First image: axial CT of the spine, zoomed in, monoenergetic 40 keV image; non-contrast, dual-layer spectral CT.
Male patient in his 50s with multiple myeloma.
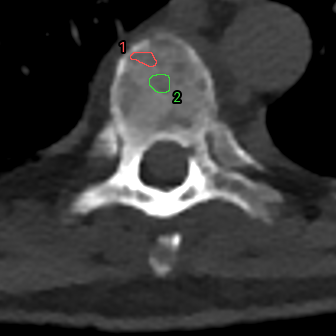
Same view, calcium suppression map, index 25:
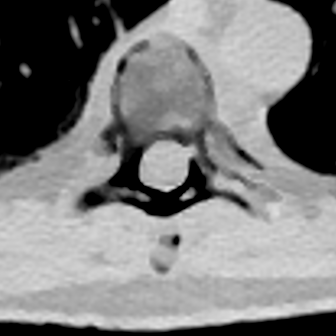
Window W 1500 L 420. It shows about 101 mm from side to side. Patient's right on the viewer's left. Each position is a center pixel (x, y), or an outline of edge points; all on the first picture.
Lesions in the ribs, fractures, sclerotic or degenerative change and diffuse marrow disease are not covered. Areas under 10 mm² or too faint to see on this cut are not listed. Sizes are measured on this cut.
Thoracic spine.
The slice cuts parts of T6 and T7.
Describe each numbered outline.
1. 8 mm osteolytic lesion, at center (143, 59).
2. Osteolytic lesion, 6 mm, at center (159, 83).